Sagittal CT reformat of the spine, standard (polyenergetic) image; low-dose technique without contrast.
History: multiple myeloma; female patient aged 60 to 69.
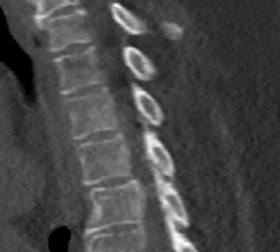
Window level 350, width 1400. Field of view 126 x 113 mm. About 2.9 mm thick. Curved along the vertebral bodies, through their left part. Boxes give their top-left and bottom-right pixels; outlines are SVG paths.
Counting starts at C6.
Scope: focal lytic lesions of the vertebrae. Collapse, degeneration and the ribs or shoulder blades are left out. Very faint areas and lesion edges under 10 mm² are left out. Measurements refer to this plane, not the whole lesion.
Levels shown: C6 to T5.
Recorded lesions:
11 mm osteolytic lesion, at x1=64 y1=58 x2=88 y2=69.